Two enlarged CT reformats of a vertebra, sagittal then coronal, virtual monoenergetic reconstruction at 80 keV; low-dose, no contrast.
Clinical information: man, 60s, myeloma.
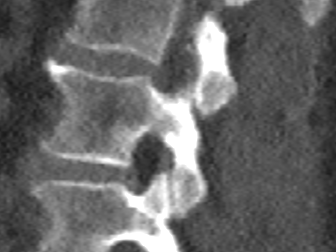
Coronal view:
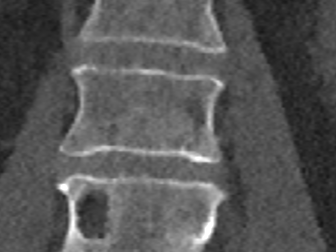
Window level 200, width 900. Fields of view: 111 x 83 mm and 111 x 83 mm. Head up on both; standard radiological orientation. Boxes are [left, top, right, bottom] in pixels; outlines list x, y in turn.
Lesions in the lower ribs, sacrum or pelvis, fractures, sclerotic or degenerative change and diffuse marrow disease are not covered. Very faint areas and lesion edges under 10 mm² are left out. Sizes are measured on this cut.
Region: thoracic and lumbar spine.
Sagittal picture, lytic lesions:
| Finding | Size | Location |
|---|---|---|
| osteolytic lesion | 10 by 7 mm | [93, 20, 121, 41] |
| osteolytic lesion | 12 by 8 mm | [93, 94, 123, 129] |
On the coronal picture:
| Label | Size on this cut | Position |
|---|---|---|
| osteolytic lesion | 7 by 3 mm | [107, 124, 118, 145] |
| osteolytic lesion | 10 by 6 mm | [184, 98, 204, 128] |
| osteolytic lesion | 15 by 9 mm | [78, 195, 106, 238] |
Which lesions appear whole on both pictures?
The lesion at [93, 94, 123, 129] (sagittal) is the one at [184, 98, 204, 128] (coronal): 10 mm front to back, 7 mm side to side, 12 mm tall.